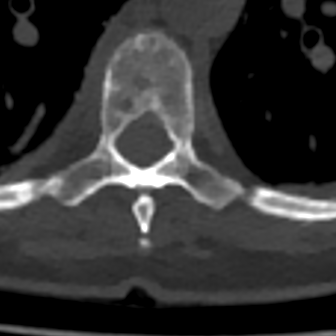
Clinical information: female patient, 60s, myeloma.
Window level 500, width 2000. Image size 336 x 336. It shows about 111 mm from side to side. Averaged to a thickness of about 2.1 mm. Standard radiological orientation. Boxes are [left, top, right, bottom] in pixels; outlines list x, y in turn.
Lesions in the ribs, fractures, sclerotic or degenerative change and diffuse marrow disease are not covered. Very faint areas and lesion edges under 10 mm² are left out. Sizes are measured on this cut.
Axial CT slice, enlarged on the vertebra, 40 keV virtual monoenergetic image; non-contrast, dual-layer spectral CT.
Region: thoracic spine.
Levels in the slice: T8 and T9.
T9 lies at [52, 31, 232, 208].
Findings:
Focal osteolytic lesion, 4 mm, at [118, 100, 131, 110]. Focal osteolytic lesion, 6 mm, at [132, 77, 149, 88].
Total: two focal osteolytic lesions.